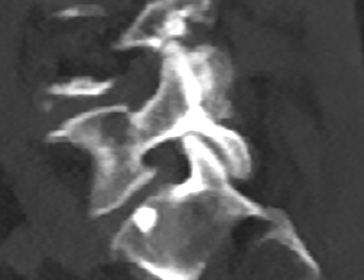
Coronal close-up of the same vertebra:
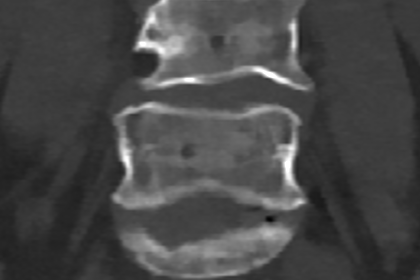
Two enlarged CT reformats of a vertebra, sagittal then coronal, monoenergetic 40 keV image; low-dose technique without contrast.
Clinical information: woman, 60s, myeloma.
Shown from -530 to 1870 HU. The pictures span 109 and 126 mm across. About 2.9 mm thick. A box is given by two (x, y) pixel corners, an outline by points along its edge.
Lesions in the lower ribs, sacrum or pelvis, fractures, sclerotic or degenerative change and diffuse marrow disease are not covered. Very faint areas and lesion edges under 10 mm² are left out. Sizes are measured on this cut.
Region: lumbar spine.
Centered on L5. Neighbors in view: L4.
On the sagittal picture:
- 10 x 8 mm focal lytic lesion, outline (110, 112) (120, 112) (126, 120) (126, 140) (122, 143) (101, 132) (102, 118).
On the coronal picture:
- 9 x 5 mm focal lytic lesion, outline (280, 32) (288, 34) (288, 53) (282, 59) (275, 59) (272, 55) (276, 46) (273, 36).
- 10 x 5 mm focal lytic lesion, outline (130, 114) (141, 115) (138, 121) (138, 133) (141, 137) (139, 145) (133, 144) (126, 133) (126, 117).
- 8 x 6 mm focal lytic lesion, outline (137, 162) (146, 163) (151, 171) (151, 179) (143, 187) (136, 184) (133, 176).
- 6 x 4 mm focal lytic lesion, at (181, 142)-(195, 159).
- 7 x 3 mm focal lytic lesion, at (282, 121)-(291, 143).
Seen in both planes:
The lesion at (101, 112)-(126, 143) (sagittal) is the one at (126, 114)-(141, 145) (coronal): 8 mm front to back, 5 mm side to side, 9 mm tall.